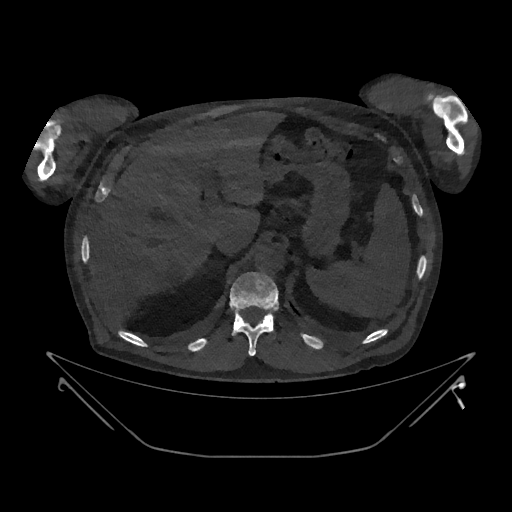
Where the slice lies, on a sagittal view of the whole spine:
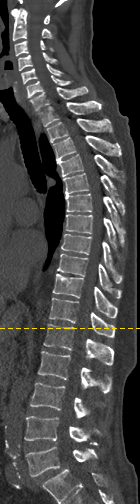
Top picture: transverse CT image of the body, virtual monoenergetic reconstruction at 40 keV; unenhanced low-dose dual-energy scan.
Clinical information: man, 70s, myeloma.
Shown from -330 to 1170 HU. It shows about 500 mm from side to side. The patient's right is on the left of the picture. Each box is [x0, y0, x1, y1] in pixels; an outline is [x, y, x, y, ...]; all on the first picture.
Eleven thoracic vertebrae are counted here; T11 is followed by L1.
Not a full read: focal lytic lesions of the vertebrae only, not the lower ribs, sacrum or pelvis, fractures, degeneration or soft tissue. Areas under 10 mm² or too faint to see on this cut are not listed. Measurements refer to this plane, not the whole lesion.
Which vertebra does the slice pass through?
Levels in the slice: T11 and L1.
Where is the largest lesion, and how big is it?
No focal lytic lesion is marked on this image.